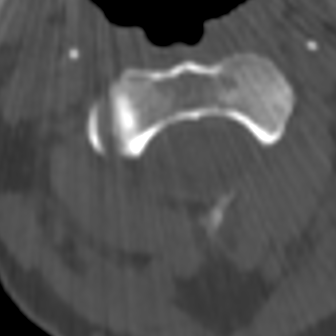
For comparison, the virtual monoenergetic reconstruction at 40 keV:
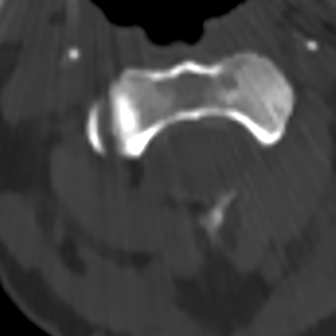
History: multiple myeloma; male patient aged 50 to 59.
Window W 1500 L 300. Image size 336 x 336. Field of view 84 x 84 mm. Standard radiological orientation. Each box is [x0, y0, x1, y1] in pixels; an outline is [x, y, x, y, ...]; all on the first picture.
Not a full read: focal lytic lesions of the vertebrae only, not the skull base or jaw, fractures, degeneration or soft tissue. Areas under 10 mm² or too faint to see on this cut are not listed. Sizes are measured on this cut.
First image: transverse CT image centered on the spine, conventional reconstruction; low-dose, no contrast.
The slice passes through C2.
Vertebra: [109, 54, 292, 228].
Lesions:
[{"label": "osteolytic lesion", "size": "10 mm", "location": "outline [183, 73, 194, 73, 209, 79, 209, 87, 202, 94, 201, 102, 193, 107, 177, 106, 172, 82]", "density": "about 100 HU inside"}]